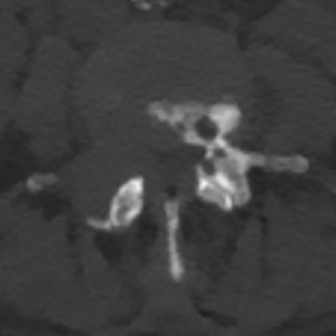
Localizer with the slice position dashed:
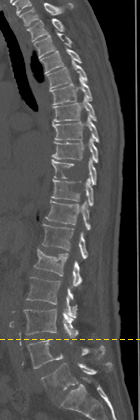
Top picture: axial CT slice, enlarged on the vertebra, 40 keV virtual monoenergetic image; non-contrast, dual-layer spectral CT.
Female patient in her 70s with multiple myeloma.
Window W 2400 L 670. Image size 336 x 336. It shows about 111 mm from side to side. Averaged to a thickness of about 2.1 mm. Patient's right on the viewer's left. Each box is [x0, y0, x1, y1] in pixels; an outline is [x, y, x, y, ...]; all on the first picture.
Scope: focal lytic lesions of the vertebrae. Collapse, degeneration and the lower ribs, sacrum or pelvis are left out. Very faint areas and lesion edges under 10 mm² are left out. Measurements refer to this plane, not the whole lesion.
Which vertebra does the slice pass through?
The slice cuts parts of L3 and L4.
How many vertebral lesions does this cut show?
One focal osteolytic lesion.
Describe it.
- 7 x 4 mm focal osteolytic lesion, at [196, 120, 213, 136].